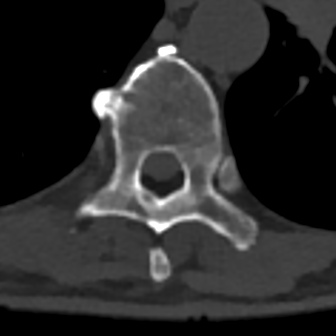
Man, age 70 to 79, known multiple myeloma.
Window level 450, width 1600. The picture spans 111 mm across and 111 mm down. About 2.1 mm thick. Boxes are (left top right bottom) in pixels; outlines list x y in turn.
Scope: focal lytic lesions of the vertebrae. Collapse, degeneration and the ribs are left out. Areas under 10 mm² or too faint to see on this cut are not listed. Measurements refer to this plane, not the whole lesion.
Spine CT, axial close-up, virtual monoenergetic reconstruction at 40 keV; non-contrast, dual-layer spectral CT.
Thoracic spine.
Levels in the slice: T6 and T7.
The vertebra's cross-section is at (82 45 255 248).
Spine lesions on this image:
No lytic lesion is recorded on this cut.